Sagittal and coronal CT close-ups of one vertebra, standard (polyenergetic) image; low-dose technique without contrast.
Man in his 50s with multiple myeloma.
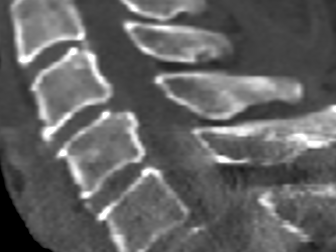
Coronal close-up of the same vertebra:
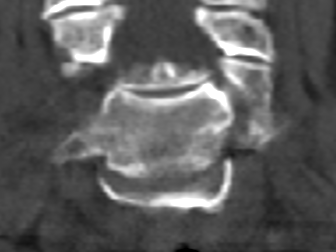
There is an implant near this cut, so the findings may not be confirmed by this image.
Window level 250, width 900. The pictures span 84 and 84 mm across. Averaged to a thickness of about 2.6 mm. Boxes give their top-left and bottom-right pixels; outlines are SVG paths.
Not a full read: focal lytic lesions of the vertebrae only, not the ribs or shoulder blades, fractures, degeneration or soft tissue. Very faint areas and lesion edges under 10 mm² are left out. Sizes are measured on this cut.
The pictures show the cervical and thoracic spine.
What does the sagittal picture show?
No focal lytic lesion is marked on this image.
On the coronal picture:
No lytic lesion was outlined on this cut.